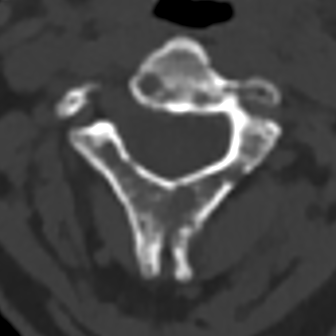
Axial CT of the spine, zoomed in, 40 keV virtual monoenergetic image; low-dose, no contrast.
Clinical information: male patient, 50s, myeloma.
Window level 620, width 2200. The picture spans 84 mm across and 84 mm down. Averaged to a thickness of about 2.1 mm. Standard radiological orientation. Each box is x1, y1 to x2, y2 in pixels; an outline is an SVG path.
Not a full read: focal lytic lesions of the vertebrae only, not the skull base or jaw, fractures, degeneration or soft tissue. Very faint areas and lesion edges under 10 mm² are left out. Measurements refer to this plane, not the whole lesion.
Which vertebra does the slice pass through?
This is C2.
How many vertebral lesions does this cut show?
Two lytic lesions.
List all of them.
0.5 x 0.4 cm lytic lesion, at x1=141 y1=76 x2=159 y2=95.
1.0 x 0.5 cm lytic lesion, outline M184 195L190 199V207L169 230L160 216L173 198Z.